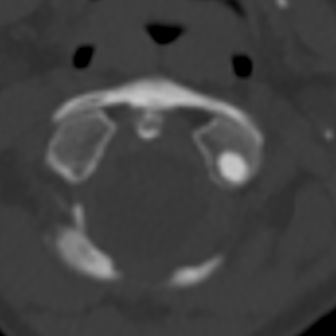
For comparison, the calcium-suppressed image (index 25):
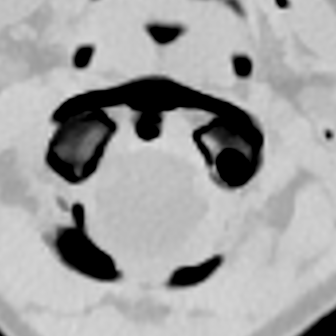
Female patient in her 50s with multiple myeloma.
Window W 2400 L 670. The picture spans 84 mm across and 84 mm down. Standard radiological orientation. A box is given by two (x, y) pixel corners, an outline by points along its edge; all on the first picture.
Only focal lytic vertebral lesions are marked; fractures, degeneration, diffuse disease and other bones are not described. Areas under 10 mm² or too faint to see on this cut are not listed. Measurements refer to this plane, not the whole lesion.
Top picture: spine CT, axial close-up, virtual monoenergetic reconstruction at 80 keV; non-contrast, dual-layer spectral CT.
Levels in the slice: C1 and C2.
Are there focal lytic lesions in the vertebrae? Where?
No lytic lesion is recorded on this cut.